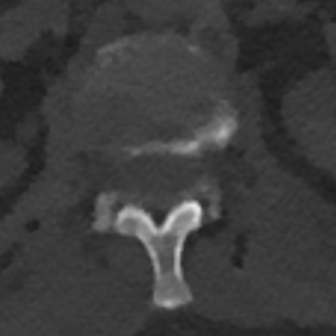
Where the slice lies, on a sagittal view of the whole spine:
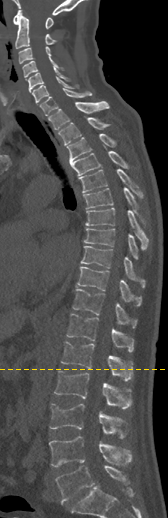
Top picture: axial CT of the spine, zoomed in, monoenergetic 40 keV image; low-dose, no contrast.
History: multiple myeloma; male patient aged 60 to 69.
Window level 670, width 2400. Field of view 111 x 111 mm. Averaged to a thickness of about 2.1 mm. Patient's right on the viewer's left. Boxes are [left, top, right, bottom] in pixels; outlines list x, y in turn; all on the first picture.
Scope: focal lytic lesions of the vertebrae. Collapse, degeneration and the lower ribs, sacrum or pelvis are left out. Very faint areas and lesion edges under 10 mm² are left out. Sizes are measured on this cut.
The slice cuts parts of L1 and L2.
L1 lies at [113, 118, 235, 308].
Recorded lesions:
No lytic lesion is recorded on this cut.